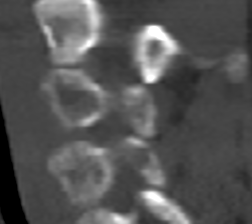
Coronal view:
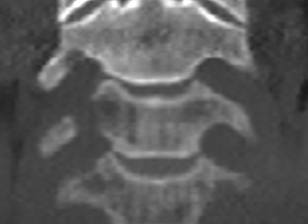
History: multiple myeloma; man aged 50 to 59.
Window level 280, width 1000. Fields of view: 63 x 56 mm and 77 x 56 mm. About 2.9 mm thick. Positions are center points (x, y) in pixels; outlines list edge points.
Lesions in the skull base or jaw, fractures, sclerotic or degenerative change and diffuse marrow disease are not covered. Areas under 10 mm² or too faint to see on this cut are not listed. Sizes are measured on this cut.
Spine CT, one level in sagittal and coronal reformats, 80 keV virtual monoenergetic image; low-dose, no contrast.
The pictures show the cervical spine.
The pictures are centered on C3. Also in view: C1, C2, C4 and C5.
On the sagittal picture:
[{"label": "lytic lesion", "size": "11 x 6 mm", "location": "center (75, 97)"}]
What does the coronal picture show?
[{"label": "lytic lesion", "size": "11 x 7 mm", "location": "center (98, 113)"},
{"label": "lytic lesion", "size": "6 x 4 mm", "location": "center (194, 109)"},
{"label": "lytic lesion", "size": "partly visible", "location": "seen as 2 separate areas, center (169, 214) and center (135, 212)"}]
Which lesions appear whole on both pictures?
Sagittal center (75, 97) matches coronal center (98, 113); AP 10 mm, transverse 11 mm, craniocaudal 8 mm.